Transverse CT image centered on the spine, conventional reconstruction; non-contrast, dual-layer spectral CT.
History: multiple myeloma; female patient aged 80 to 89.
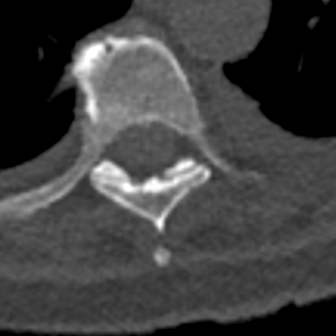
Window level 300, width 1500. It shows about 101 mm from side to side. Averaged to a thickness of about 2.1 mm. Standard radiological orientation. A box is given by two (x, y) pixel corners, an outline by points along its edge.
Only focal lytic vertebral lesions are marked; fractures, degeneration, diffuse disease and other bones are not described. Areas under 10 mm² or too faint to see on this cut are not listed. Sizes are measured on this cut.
Region: thoracic spine.
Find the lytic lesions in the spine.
No lytic lesion is recorded on this cut.